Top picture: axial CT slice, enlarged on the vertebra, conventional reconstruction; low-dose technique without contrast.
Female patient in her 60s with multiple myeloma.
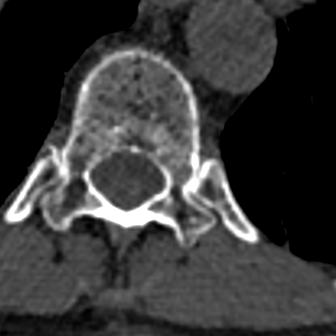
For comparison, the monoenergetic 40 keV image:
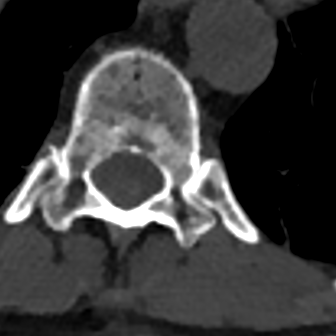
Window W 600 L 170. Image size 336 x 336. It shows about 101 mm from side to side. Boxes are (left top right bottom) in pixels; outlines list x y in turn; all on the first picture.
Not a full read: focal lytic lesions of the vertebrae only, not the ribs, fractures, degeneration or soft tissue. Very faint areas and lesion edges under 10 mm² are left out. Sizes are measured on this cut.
The slice lies in the thoracic spine.
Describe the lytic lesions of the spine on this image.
- 19 x 7 mm focal lytic lesion, outline (91 149 91 156 81 170 84 193 70 209 66 205 69 195 67 188 72 180 72 163 69 158 84 155); about 0 HU inside.